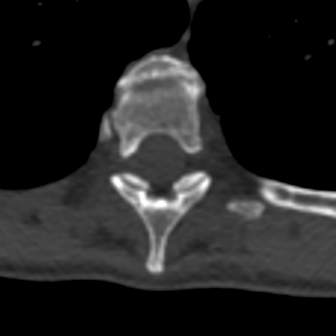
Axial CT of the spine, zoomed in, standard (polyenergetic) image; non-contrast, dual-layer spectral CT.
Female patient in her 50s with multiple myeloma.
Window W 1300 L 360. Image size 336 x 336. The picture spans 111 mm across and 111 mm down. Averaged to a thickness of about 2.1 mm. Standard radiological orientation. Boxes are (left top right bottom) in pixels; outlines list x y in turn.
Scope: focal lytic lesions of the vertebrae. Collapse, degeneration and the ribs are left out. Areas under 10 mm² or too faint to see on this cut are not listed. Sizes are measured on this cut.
The slice lies in the thoracic spine.
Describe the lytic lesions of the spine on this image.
No lytic lesion was outlined on this cut.